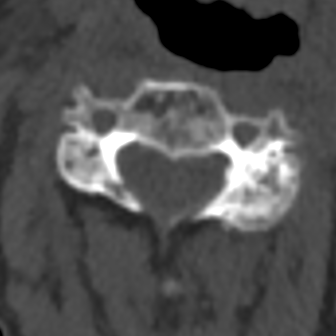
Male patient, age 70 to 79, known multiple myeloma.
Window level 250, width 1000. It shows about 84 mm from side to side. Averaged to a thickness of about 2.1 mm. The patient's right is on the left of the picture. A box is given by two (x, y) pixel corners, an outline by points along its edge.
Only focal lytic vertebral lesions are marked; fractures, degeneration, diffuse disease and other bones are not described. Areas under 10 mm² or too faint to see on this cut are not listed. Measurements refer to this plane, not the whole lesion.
Transverse CT image centered on the spine, standard (polyenergetic) image; low-dose technique without contrast.
The slice lies in the cervical spine.
The vertebra's cross-section is at (57, 79)-(298, 230).
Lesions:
| Label | Size on this cut | Position |
|---|---|---|
| focal osteolytic lesion | 19 mm | outline (186, 90) (195, 91) (202, 101) (211, 103) (210, 106) (201, 113) (192, 103) (173, 105) (161, 116) (148, 109) (136, 108) (136, 103) (146, 94) (160, 101) (168, 91) (179, 94) |